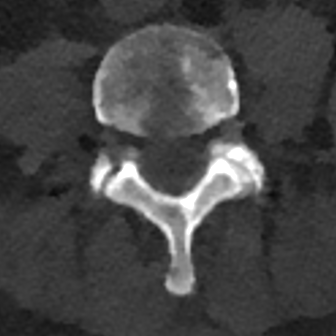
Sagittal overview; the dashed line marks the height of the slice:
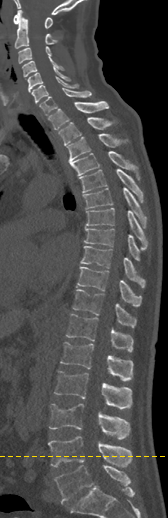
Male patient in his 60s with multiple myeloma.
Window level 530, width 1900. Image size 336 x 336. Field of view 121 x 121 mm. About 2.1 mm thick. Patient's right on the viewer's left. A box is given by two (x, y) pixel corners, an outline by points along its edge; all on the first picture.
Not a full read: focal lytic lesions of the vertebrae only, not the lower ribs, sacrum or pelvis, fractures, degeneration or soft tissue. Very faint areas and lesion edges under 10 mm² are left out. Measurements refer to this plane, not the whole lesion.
Top picture: transverse CT image centered on the spine, virtual monoenergetic reconstruction at 40 keV; non-contrast, dual-layer spectral CT.
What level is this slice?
Levels in the slice: L4 and L5.
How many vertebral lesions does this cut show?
One focal osteolytic lesion.
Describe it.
- Focal osteolytic lesion, 2.4 x 1.7 cm, outline (168, 74) (180, 77) (184, 86) (192, 92) (192, 97) (188, 99) (189, 105) (184, 111) (192, 121) (192, 126) (177, 131) (174, 136) (152, 136) (144, 126) (145, 118) (150, 115) (152, 88) (158, 83) (159, 77).